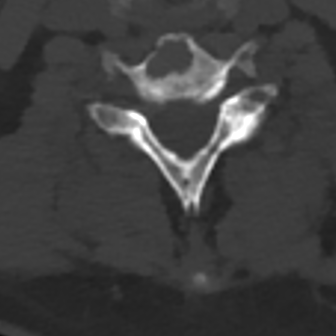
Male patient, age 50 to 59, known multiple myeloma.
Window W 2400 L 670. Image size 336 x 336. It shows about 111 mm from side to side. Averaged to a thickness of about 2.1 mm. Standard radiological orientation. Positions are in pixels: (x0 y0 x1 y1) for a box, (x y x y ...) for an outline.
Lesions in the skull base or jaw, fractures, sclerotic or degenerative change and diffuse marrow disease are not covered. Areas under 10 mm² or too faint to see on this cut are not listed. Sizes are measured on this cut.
Spine CT, axial close-up, monoenergetic 40 keV image; unenhanced low-dose dual-energy scan.
Cervical spine.
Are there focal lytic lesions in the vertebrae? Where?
Focal lytic lesion, 16 by 11 mm, at (146 40 192 77).
In all, one focal lytic lesion on this image.